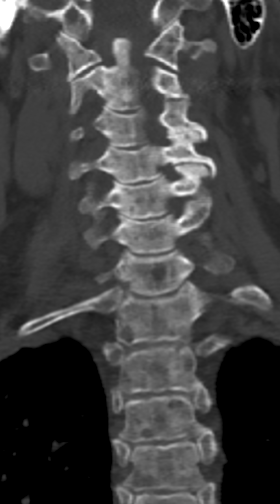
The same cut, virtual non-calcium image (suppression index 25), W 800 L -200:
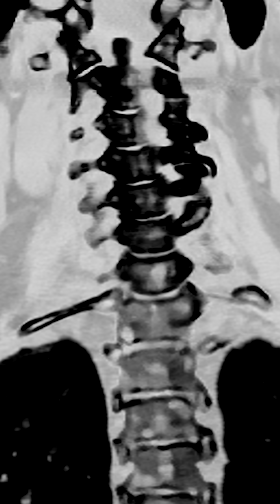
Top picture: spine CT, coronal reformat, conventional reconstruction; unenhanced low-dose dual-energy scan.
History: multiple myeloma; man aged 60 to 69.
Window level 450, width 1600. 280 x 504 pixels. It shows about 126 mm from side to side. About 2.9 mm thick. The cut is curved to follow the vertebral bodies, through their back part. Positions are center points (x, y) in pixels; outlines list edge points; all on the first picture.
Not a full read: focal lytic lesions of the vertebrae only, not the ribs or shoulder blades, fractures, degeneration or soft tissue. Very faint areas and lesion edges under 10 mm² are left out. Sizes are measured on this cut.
The image shows C1 to T5.
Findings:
- 8 by 6 mm osteolytic lesion, at center (158, 272).
- 7 by 5 mm osteolytic lesion, at center (127, 334).
- 8 by 4 mm osteolytic lesion, at center (156, 367).
- 5 by 4 mm osteolytic lesion, at center (188, 364).
- 5 by 3 mm osteolytic lesion, at center (148, 432).
- 7 by 3 mm osteolytic lesion, at center (176, 403).
- 10 by 6 mm osteolytic lesion, at center (142, 479).
- 6 by 5 mm osteolytic lesion, at center (166, 470).